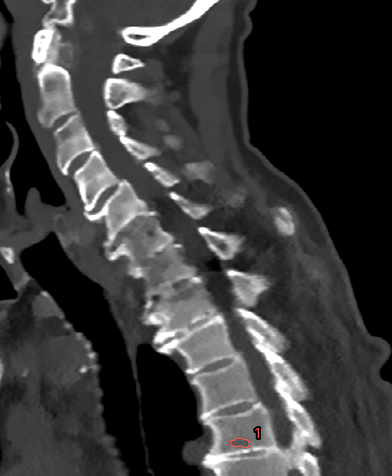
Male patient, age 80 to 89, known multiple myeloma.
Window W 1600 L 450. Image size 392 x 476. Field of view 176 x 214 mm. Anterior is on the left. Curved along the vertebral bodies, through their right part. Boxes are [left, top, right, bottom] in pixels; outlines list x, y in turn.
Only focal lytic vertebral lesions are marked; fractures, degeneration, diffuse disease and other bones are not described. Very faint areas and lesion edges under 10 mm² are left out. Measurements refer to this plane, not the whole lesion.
Sagittal reconstruction of a spine CT, 40 keV virtual monoenergetic image; unenhanced low-dose dual-energy scan.
Vertebrae in view: C1 to T5.
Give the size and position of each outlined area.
1. 8 x 3 mm lytic lesion, at [231, 439, 248, 446].